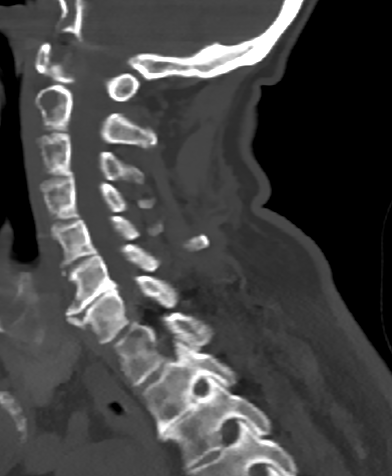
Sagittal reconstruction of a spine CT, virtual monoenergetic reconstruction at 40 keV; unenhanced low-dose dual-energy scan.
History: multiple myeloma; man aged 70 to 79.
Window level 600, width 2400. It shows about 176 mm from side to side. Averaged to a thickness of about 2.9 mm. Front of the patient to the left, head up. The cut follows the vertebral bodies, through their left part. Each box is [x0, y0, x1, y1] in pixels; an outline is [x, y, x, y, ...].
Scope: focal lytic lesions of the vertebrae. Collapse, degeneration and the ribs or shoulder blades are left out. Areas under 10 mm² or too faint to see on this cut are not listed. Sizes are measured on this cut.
Levels shown: C1 to T4.
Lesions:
Focal lytic lesion, 10 mm, at [40, 91, 56, 113]. 6 mm focal lytic lesion, at [166, 406, 178, 415]. 7 mm focal lytic lesion, seen as 2 separate areas, of which the first was measured, [183, 426, 195, 438] and [198, 440, 206, 449].
In all, three focal lytic lesions on this image. Largest: 10 mm.